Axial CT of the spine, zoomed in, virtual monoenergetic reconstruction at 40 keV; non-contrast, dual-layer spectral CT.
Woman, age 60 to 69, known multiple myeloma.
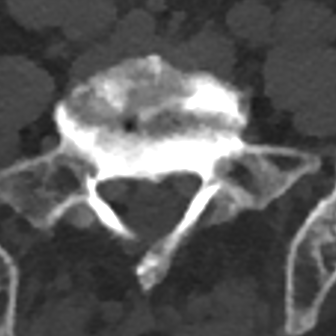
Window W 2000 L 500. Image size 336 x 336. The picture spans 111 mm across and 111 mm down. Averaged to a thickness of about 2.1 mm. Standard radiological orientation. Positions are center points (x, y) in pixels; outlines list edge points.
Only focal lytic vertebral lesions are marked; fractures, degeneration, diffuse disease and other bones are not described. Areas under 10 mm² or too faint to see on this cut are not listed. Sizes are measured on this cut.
Region: lumbar spine.
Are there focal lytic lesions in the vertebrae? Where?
No focal lytic lesion is marked on this image.